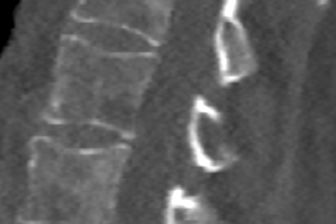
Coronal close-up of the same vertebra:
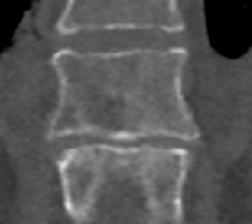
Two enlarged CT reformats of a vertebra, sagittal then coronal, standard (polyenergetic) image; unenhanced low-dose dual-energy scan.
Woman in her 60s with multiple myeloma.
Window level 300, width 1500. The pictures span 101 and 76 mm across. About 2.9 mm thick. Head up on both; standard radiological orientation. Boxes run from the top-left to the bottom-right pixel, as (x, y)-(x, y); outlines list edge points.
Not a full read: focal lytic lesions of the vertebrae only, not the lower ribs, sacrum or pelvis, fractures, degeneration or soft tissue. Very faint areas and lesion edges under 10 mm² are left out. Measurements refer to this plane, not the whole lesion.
Region: thoracic and lumbar spine.
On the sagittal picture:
- Partly shown osteolytic lesion, at (83, 0)-(101, 15).
- 0.4 x 0.3 cm osteolytic lesion, at (132, 16)-(145, 25).
- 1.1 x 0.9 cm osteolytic lesion, at (103, 93)-(132, 125).
- 0.9 x 0.5 cm osteolytic lesion, at (204, 123)-(219, 153).
- 0.8 x 0.4 cm osteolytic lesion, in 2 parts (size of the first), (64, 158)-(85, 177) and (38, 143)-(57, 157).
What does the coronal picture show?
0.7 x 0.5 cm osteolytic lesion, at (57, 107)-(75, 127).
1.4 x 1.0 cm osteolytic lesion, at (86, 90)-(123, 127).
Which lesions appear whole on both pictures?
The lesion at (103, 93)-(132, 125) (sagittal) is the one at (86, 90)-(123, 127) (coronal): 9 mm front to back, 11 mm side to side, 11 mm tall.